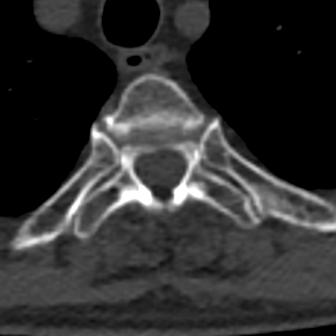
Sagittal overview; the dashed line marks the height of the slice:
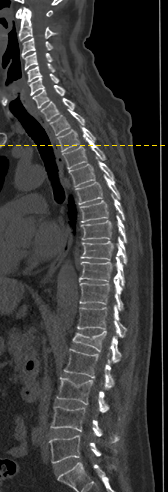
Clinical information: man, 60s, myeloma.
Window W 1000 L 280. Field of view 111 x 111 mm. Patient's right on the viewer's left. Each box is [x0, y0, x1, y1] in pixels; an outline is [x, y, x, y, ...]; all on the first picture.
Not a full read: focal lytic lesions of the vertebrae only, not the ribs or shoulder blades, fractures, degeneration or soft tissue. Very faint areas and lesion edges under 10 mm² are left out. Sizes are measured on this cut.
First image: axial CT of the spine, zoomed in, conventional image; unenhanced low-dose dual-energy scan.
The slice cuts parts of T3 and T4.
Findings:
No lytic lesion is recorded on this cut.